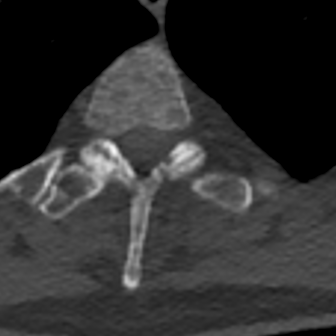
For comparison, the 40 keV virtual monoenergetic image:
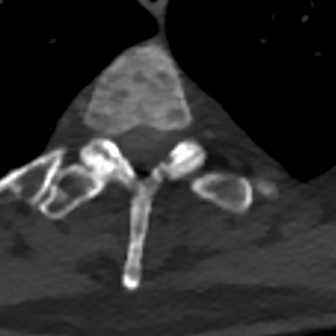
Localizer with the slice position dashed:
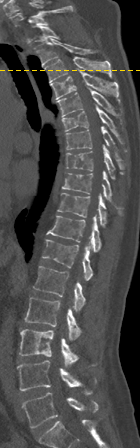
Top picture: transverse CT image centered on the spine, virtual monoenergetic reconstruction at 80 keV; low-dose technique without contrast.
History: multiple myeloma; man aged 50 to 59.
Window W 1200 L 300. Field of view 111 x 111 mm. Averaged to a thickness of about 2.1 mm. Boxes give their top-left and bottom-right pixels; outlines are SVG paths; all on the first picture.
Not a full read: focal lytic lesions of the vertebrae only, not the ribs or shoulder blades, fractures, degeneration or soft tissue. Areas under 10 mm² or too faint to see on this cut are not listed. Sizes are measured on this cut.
Levels in the slice: T3 and T4.
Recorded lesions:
| Label | Size on this cut | Position |
|---|---|---|
| lytic lesion | 6 x 3 mm | x1=111 y1=92 x2=126 y2=102 |